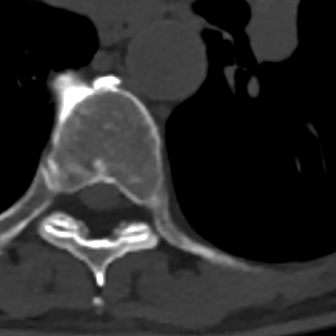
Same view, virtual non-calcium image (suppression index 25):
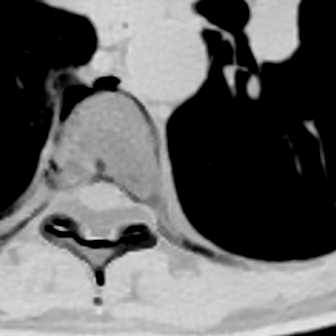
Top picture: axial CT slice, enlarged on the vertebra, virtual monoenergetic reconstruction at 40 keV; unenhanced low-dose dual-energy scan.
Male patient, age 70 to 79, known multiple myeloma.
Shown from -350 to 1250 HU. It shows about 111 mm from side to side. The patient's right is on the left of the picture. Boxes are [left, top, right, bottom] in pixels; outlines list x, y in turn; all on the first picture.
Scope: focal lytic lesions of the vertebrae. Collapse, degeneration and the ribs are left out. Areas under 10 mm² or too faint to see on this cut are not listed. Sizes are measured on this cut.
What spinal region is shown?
The slice lies in the thoracic spine.
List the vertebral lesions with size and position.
No focal lytic lesion is marked on this image.